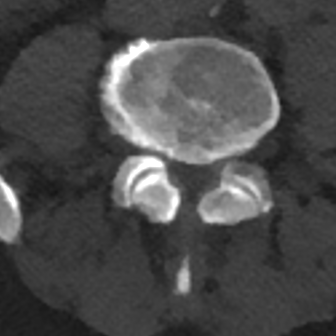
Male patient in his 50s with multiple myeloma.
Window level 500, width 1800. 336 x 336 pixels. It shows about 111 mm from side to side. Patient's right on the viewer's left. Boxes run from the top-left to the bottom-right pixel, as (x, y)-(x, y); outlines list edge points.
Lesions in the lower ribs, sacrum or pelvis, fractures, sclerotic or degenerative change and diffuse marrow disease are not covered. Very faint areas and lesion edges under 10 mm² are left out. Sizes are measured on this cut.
Transverse CT image centered on the spine, monoenergetic 40 keV image; non-contrast, dual-layer spectral CT.
Lumbar spine.
Levels in the slice: L4 and L5.
Vertebra: (103, 36)-(279, 291).
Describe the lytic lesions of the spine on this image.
No lytic lesion is recorded on this cut.